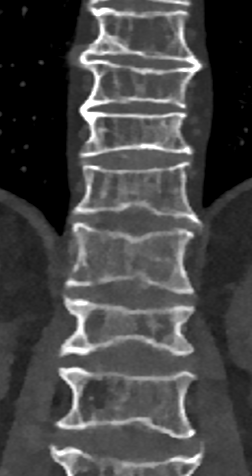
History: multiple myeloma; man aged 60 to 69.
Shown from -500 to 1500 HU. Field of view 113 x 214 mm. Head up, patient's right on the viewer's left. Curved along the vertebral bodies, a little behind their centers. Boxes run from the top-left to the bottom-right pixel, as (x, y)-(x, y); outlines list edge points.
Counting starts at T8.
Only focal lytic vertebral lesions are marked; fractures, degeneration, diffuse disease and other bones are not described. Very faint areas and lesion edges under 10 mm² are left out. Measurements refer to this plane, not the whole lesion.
Coronal CT reformat of the spine, 40 keV virtual monoenergetic image; unenhanced low-dose dual-energy scan.
The image shows T8 to L3.
Lesions:
| Label | Size on this cut | Position |
|---|---|---|
| focal lytic lesion | 25 by 15 mm | seen as 3 separate areas, of which the first was measured, outline (155, 17) (162, 17) (164, 19) (162, 28) (164, 30) (169, 28) (173, 32) (173, 35) (165, 36) (168, 41) (163, 50) (157, 50) (154, 47) (131, 48) (127, 41) (118, 34) (121, 19) (127, 20) (127, 27) (131, 31) (134, 19) (153, 19), (107, 16)-(116, 33) and (169, 49)-(177, 54) |
| focal lytic lesion | 19 by 10 mm | seen as 3 separate areas, of which the first was measured, outline (175, 74) (183, 75) (178, 81) (175, 91) (164, 96) (162, 94) (163, 90) (158, 88) (156, 90) (158, 93) (156, 96) (146, 94) (146, 79) (148, 76) (160, 76) (162, 79) (167, 79), outline (118, 71) (127, 71) (129, 74) (134, 84) (133, 95) (121, 94) (122, 83) (117, 74) and (101, 71)-(116, 96) |
| focal lytic lesion | 17 by 11 mm | seen as 4 separate areas, of which the first was measured, outline (105, 118) (110, 118) (115, 126) (118, 125) (119, 120) (130, 121) (127, 128) (124, 128) (121, 133) (113, 133) (114, 136) (119, 138) (113, 145) (102, 144) (107, 131) (105, 128), (135, 120)-(140, 137), (145, 120)-(156, 125) and (124, 132)-(130, 140) |
| focal lytic lesion | 19 by 10 mm | seen as 3 separate areas, of which the first was measured, outline (175, 170) (177, 170) (179, 174) (179, 186) (170, 187) (168, 191) (172, 195) (165, 198) (158, 207) (155, 206) (156, 203) (154, 198) (161, 193) (161, 184) (163, 182) (161, 175) (165, 172) (172, 174), (89, 172)-(104, 205) and (105, 176)-(117, 204) |
| focal lytic lesion | 21 by 11 mm | outline (105, 247) (108, 249) (101, 255) (106, 260) (106, 267) (102, 270) (101, 276) (98, 277) (97, 280) (76, 280) (73, 273) (80, 267) (87, 265) (85, 260) (87, 255) (96, 255) (99, 251) (104, 251) |
| focal lytic lesion | 15 by 8 mm | outline (92, 311) (104, 312) (104, 321) (99, 328) (99, 338) (95, 342) (89, 341) (85, 331) (85, 321) |
| focal lytic lesion | 13 by 8 mm | seen as 2 separate areas, of which the first was measured, outline (163, 315) (169, 316) (169, 321) (173, 329) (170, 333) (166, 334) (161, 341) (157, 341) (154, 336) (155, 331) (159, 328) (157, 317) and (135, 316)-(152, 335) |
| focal lytic lesion | 22 by 13 mm | outline (104, 377) (110, 384) (108, 390) (112, 393) (114, 398) (108, 400) (103, 408) (94, 408) (88, 419) (83, 420) (80, 411) (81, 406) (79, 404) (83, 395) (83, 389) (90, 381) (101, 380) |
| focal lytic lesion | 23 by 5 mm | seen as 2 separate areas, of which the first was measured, (168, 382)-(179, 432) and (151, 387)-(157, 404) |
| focal lytic lesion | partly visible | seen as 3 separate areas, (76, 463)-(99, 475), (168, 465)-(177, 475) and (105, 466)-(112, 475) |